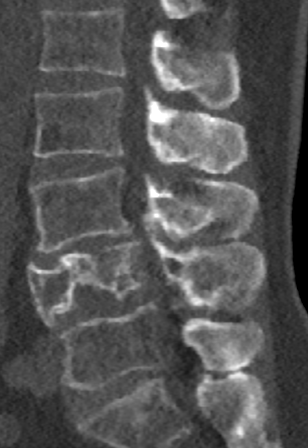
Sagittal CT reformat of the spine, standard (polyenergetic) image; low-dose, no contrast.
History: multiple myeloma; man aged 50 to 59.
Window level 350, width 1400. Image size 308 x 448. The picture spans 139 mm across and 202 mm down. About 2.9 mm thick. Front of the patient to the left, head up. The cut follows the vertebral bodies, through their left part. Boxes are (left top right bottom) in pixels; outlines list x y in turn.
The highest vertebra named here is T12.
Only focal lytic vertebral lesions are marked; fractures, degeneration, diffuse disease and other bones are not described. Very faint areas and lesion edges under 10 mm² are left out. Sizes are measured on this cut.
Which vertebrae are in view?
The image shows T12 to L5.
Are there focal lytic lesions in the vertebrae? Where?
- 14 by 9 mm osteolytic lesion, at (41 123 60 151); attenuation near -10 HU.
- 15 by 8 mm osteolytic lesion, in 2 parts (size of the first), (43 275 64 303) and (80 263 88 271); attenuation near 50 HU.
- 6 by 4 mm osteolytic lesion, at (117 278 126 289).
- 6 by 5 mm osteolytic lesion, at (169 260 179 272).
- 8 by 6 mm osteolytic lesion, in 2 parts (size of the first), (136 323 150 341) and (143 347 153 358).